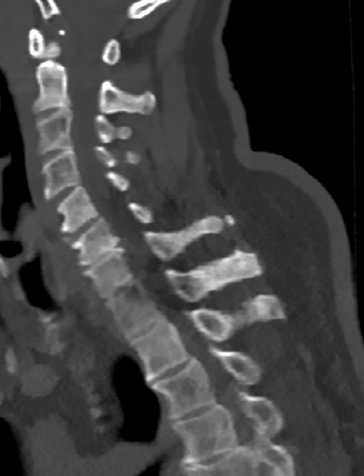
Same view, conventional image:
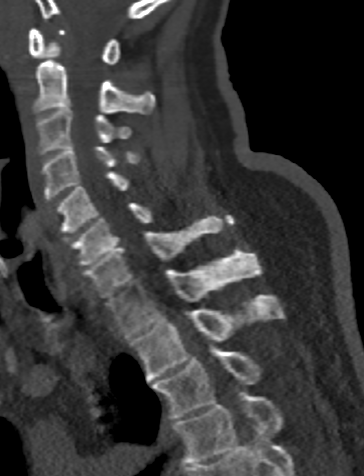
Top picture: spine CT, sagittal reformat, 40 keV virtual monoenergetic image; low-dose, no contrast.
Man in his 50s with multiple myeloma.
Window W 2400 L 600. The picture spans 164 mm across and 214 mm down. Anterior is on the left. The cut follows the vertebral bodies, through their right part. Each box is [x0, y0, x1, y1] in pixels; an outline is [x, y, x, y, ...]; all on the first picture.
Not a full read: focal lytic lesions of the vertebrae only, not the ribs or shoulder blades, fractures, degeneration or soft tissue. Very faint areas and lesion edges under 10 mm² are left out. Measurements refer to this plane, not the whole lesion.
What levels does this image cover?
The image shows C1 to T5.
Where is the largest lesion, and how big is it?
Focal lytic lesion, 14 mm, outline [184, 378, 190, 378, 195, 381, 193, 395, 183, 395, 181, 393, 181, 387, 178, 384, 177, 390, 166, 387, 171, 381].
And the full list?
- Focal lytic lesion, 7 mm, at [125, 286, 139, 297].
- Focal lytic lesion, 14 mm, outline [184, 378, 190, 378, 195, 381, 193, 395, 183, 395, 181, 393, 181, 387, 178, 384, 177, 390, 166, 387, 171, 381].